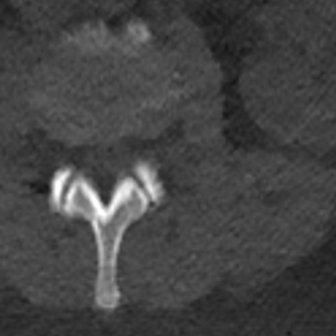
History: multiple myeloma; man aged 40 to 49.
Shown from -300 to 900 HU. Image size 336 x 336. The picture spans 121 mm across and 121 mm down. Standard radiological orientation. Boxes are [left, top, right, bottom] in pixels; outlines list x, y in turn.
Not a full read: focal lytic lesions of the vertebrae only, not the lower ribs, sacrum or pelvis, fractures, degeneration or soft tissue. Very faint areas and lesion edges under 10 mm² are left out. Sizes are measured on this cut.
Axial CT of the spine, zoomed in, virtual monoenergetic reconstruction at 80 keV; low-dose, no contrast.
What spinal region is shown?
The slice lies in the lumbar spine.
Vertebra: [63, 177, 148, 308].
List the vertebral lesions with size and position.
No lytic lesion is recorded on this cut.